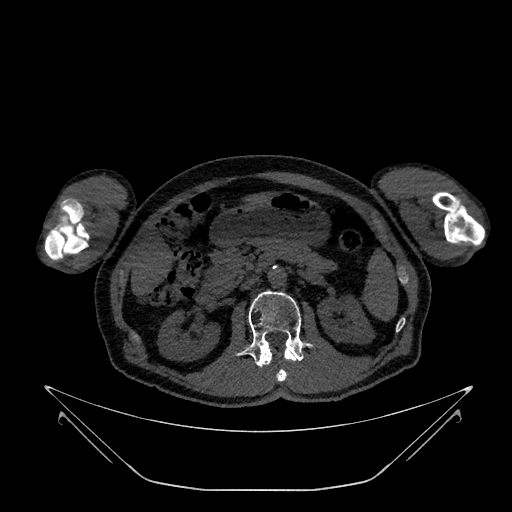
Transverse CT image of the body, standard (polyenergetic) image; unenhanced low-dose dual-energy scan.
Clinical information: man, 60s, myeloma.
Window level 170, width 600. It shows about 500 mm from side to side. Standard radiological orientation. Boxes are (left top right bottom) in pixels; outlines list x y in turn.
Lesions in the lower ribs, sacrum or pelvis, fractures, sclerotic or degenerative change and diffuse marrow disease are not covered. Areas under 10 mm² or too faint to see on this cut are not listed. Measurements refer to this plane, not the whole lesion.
The slice lies in the lumbar spine.
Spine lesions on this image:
16 mm osteolytic lesion, seen as 2 separate areas, of which the first was measured, (251 309 261 324) and (255 327 261 331). 11 mm osteolytic lesion, seen as 2 separate areas, of which the first was measured, (289 320 295 330) and (291 332 294 336).
Total: two osteolytic lesions. Largest: 16 mm.